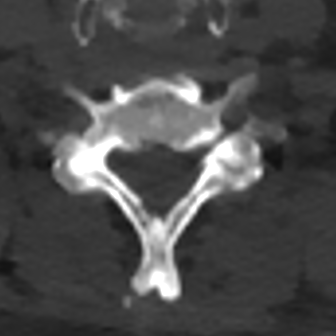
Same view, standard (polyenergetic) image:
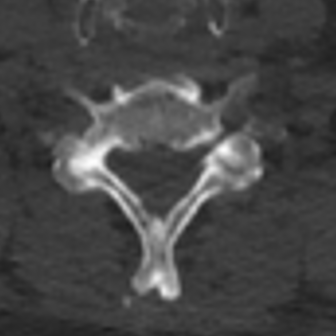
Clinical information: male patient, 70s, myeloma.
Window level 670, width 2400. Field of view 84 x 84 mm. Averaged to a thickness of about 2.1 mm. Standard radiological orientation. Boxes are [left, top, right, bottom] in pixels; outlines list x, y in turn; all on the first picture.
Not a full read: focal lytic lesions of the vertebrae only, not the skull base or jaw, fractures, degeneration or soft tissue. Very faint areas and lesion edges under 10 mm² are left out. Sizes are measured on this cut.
First image: spine CT, axial close-up, virtual monoenergetic reconstruction at 40 keV; unenhanced low-dose dual-energy scan.
The slice lies in the cervical spine.
Levels in the slice: C6 and C7.
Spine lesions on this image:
No focal lytic lesion is marked on this image.